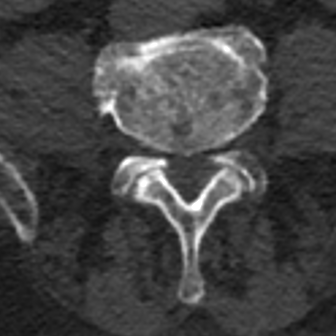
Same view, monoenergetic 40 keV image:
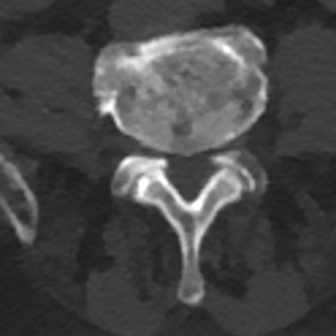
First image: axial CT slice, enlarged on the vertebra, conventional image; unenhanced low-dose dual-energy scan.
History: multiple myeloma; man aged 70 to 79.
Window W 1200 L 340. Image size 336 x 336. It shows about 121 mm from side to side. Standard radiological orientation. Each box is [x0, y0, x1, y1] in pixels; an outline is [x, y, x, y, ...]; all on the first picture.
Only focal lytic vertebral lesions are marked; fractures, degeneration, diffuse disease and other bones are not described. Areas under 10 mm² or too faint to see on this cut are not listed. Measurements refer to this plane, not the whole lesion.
Region: lumbar spine.
The slice cuts parts of L4 and L5.
The vertebra's cross-section is at [92, 26, 267, 302].
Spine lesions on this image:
Focal lytic lesion, 0.7 x 0.5 cm, at [174, 121, 189, 134].
Total: one focal lytic lesion.